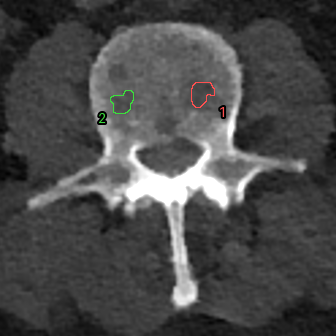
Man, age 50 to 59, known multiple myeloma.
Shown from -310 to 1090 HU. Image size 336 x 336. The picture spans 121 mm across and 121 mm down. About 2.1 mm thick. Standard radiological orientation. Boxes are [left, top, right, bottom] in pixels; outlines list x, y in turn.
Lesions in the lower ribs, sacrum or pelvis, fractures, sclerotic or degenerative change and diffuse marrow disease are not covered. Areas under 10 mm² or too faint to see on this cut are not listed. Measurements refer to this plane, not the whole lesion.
Transverse CT image centered on the spine, 40 keV virtual monoenergetic image; low-dose, no contrast.
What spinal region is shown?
Region: lumbar spine.
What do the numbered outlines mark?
1. Osteolytic lesion, 10 mm, outline [196, 83, 209, 83, 213, 89, 213, 94, 207, 93, 205, 100, 199, 106, 196, 106, 192, 100, 192, 89].
2. Osteolytic lesion, 9 mm, outline [126, 91, 132, 93, 129, 108, 124, 112, 114, 111, 114, 103, 111, 98, 123, 96].